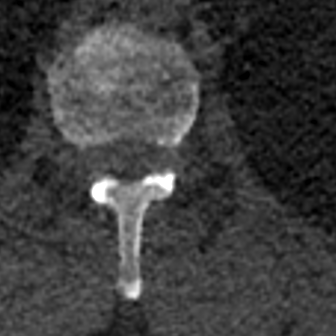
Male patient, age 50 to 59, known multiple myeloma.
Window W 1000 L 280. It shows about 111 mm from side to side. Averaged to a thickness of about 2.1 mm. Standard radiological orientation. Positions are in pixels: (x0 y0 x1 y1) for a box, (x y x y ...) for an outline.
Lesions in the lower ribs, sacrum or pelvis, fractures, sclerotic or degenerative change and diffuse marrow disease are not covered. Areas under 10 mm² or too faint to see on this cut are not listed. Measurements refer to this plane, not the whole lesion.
Axial CT slice, enlarged on the vertebra, standard (polyenergetic) image; low-dose, no contrast.
Region: lumbar spine.
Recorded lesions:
No lytic lesion was outlined on this cut.